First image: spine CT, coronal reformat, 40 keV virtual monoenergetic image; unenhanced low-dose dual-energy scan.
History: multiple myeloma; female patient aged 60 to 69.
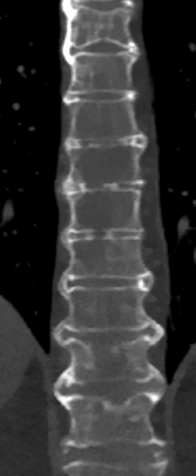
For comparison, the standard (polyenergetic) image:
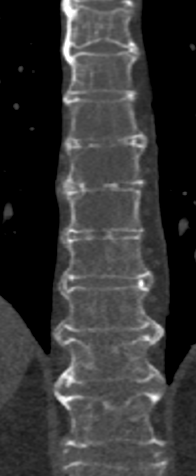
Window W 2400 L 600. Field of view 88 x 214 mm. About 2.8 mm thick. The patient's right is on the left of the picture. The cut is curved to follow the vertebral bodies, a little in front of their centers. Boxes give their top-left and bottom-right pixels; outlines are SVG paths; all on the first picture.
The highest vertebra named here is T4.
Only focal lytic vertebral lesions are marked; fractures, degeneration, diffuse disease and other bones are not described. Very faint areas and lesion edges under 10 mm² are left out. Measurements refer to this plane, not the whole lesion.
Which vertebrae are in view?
Levels shown: T4 to L1.
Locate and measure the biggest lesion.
Osteolytic lesion, 2.5 x 1.6 cm, seen as 2 separate areas, of which the first was measured, outline M117 146L125 147L129 152L128 173L123 178L112 181L85 180L76 166L80 156L88 149Z and outline M94 192L108 194L112 203L111 216L113 222L109 227L101 230L82 225L78 221L76 213V208L82 204L81 201L84 196Z.
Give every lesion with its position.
Osteolytic lesion, 1.2 x 0.7 cm, at x1=110 y1=17 x2=127 y2=41.
Osteolytic lesion, 0.8 x 0.6 cm, at x1=94 y1=75 x2=106 y2=87.
Osteolytic lesion, 2.5 x 1.6 cm, seen as 2 separate areas, of which the first was measured, outline M117 146L125 147L129 152L128 173L123 178L112 181L85 180L76 166L80 156L88 149Z and outline M94 192L108 194L112 203L111 216L113 222L109 227L101 230L82 225L78 221L76 213V208L82 204L81 201L84 196Z.
Osteolytic lesion, 1.7 x 1.3 cm, outline M92 240H104L106 242L104 247V260L106 265L99 266L96 264L89 269L84 262L76 257L74 246L78 243H87Z.
Osteolytic lesion, 1.4 x 0.7 cm, seen as 3 separate areas, of which the first was measured, outline M109 293H112L119 313V319L115 323H109L103 307L106 305V300L103 297Z, outline M73 292H83L85 294L83 298L84 302L80 307L81 314L87 319L86 323L77 321L73 314L75 307Z and x1=127 y1=297 x2=135 y2=306.